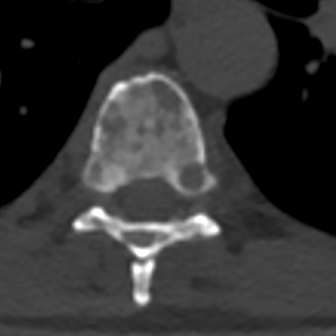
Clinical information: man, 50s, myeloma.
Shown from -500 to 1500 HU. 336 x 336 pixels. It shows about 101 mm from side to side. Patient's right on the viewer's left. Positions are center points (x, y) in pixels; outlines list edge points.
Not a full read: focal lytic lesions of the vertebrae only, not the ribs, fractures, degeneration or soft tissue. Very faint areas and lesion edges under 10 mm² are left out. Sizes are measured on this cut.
Axial CT slice, enlarged on the vertebra, virtual monoenergetic reconstruction at 40 keV; low-dose, no contrast.
The slice lies in the thoracic spine.
The slice cuts parts of T6 and T7.
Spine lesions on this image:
0.6 x 0.4 cm focal osteolytic lesion, at center (112, 125). Focal osteolytic lesion, 0.9 x 0.4 cm, at center (138, 238). Focal osteolytic lesion, 1.2 x 0.6 cm, at center (166, 96). Focal osteolytic lesion, 0.8 x 0.6 cm, at center (189, 177).
Total: four focal osteolytic lesions. The largest measures 1.2 x 0.6 cm.